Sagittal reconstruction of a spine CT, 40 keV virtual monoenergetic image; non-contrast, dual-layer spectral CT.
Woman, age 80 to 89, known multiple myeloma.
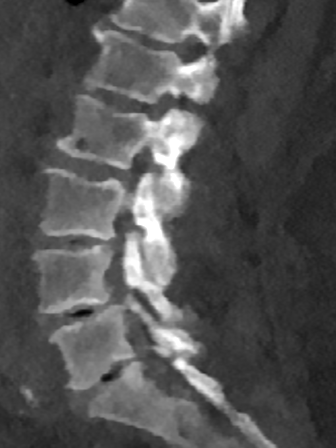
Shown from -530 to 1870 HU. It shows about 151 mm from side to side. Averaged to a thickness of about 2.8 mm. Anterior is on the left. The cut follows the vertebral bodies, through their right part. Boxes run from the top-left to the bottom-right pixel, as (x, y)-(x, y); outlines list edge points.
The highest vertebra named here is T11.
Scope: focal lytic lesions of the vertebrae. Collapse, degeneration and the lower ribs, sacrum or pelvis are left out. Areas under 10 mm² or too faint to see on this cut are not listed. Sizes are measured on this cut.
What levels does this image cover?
Levels shown: T11 to L5.
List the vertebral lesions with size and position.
- 6 by 5 mm osteolytic lesion, at (75, 139)-(86, 149).